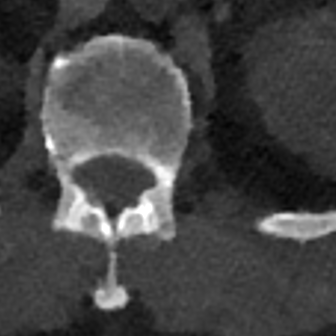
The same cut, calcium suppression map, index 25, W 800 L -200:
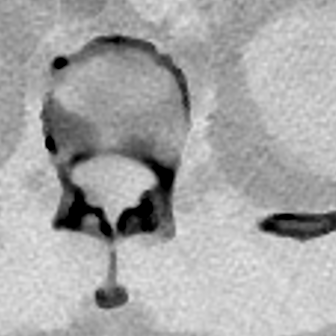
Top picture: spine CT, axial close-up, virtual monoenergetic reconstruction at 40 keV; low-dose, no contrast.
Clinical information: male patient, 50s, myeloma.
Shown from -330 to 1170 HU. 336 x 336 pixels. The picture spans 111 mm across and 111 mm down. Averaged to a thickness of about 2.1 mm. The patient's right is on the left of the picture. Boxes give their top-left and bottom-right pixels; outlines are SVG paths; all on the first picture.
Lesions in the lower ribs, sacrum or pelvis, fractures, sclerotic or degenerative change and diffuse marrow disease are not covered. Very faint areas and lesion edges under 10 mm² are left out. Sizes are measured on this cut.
Region: thoracic and lumbar spine.
Vertebra: x1=42 y1=36 x2=192 y2=239.
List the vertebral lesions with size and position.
No lytic lesion is recorded on this cut.